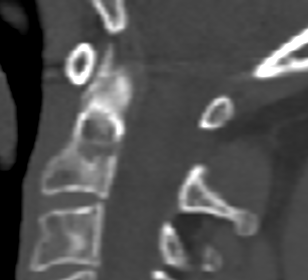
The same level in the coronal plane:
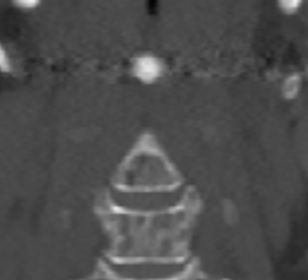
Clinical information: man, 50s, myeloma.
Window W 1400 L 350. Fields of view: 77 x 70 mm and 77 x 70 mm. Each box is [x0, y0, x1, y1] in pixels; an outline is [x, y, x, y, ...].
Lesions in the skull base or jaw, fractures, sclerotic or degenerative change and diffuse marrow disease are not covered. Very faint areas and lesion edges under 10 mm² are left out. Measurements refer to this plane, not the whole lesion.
Two enlarged CT reformats of a vertebra, sagittal then coronal, conventional image; non-contrast, dual-layer spectral CT.
Region: cervical spine.
Centered on C2. Also in view: C1, C3 and C4.
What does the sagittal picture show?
| Label | Size on this cut | Position |
|---|---|---|
| osteolytic lesion | 0.8 x 0.4 cm | [46, 169, 76, 186] |
| osteolytic lesion | 0.5 x 0.3 cm | [85, 120, 96, 138] |
| osteolytic lesion | 0.8 x 0.4 cm | [42, 235, 68, 261] |
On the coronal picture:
| Finding | Size | Location |
|---|---|---|
| osteolytic lesion | 0.5 x 0.3 cm | [126, 169, 140, 185] |
| osteolytic lesion | 0.6 x 0.3 cm | [118, 236, 132, 256] |
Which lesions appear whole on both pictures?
The lesion at [46, 169, 76, 186] (sagittal) is the one at [126, 169, 140, 185] (coronal): 8 mm front to back, 4 mm side to side, 4 mm tall.
Sagittal [42, 235, 68, 261] matches coronal [118, 236, 132, 256]; AP 7 mm, transverse 4 mm, craniocaudal 7 mm.